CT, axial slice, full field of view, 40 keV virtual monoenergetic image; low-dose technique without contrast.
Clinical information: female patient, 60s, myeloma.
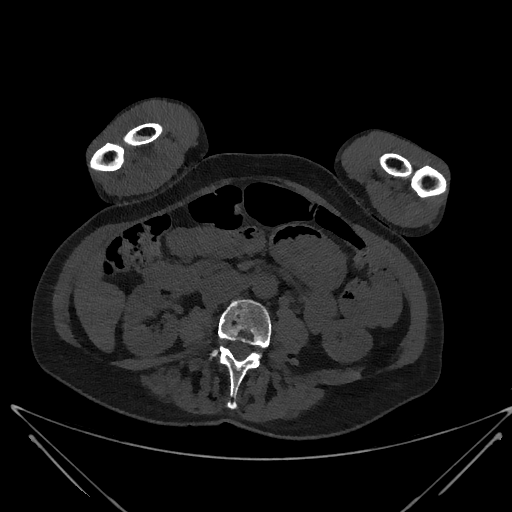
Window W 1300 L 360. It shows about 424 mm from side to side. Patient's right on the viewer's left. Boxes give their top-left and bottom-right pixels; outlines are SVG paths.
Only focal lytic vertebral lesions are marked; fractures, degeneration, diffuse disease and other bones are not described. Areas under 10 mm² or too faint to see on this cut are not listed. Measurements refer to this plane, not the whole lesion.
The slice lies in the lumbar spine.
This is L3.
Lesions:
- Osteolytic lesion, 0.5 x 0.4 cm, at x1=230 y1=397 x2=234 y2=402.
- Osteolytic lesion, 0.5 x 0.4 cm, at x1=231 y1=320 x2=236 y2=325.
- Osteolytic lesion, 1.5 x 0.8 cm, at x1=236 y1=330 x2=253 y2=341.